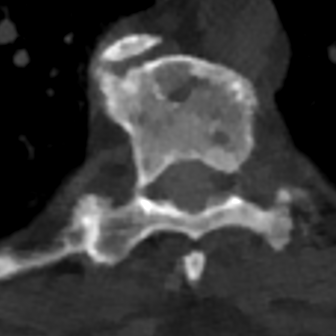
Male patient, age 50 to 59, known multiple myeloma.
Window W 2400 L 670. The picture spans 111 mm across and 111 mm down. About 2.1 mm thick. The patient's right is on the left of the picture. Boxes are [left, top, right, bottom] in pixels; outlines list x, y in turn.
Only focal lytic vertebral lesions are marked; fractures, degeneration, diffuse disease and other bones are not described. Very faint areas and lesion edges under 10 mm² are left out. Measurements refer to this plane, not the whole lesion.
Transverse CT image centered on the spine, 40 keV virtual monoenergetic image; low-dose, no contrast.
Region: thoracic spine.
Vertebra: [88, 55, 291, 264].
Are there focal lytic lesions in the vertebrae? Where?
- 1.3 x 0.5 cm focal lytic lesion, outline [192, 76, 196, 76, 202, 85, 192, 87, 189, 96, 183, 101, 169, 101, 168, 94, 181, 87].
- 0.6 x 0.4 cm focal lytic lesion, at [212, 132, 228, 143].